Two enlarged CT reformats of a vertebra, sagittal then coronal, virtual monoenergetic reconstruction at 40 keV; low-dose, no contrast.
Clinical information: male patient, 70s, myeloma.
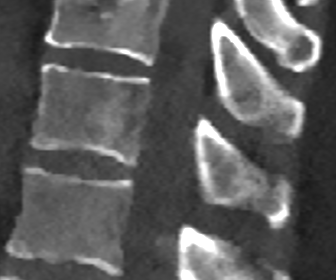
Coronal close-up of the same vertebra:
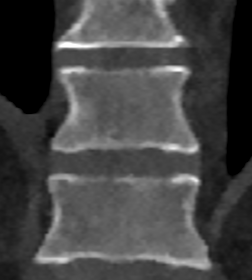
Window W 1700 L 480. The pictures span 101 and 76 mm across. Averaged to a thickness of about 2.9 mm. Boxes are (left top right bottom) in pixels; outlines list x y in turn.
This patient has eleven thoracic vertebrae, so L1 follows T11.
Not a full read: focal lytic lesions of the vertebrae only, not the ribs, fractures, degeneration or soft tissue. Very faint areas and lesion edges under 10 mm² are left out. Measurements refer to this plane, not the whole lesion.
The pictures show the thoracic and lumbar spine.
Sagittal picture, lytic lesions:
No focal lytic lesion is marked on this image.
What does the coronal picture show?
No lytic lesion is recorded on this cut.